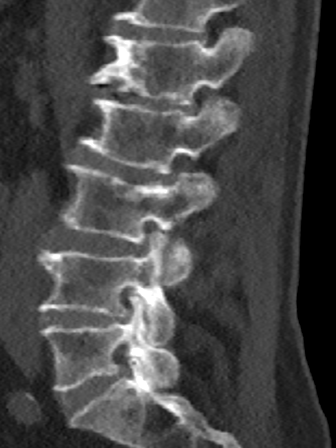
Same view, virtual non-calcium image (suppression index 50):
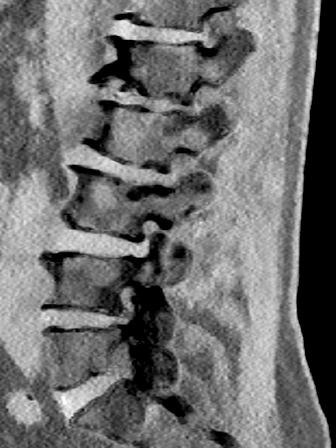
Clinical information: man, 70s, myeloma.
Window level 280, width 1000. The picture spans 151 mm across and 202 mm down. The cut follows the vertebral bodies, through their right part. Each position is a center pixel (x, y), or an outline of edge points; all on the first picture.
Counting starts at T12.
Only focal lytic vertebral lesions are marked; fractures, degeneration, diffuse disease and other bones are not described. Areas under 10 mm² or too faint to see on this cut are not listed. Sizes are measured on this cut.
First image: sagittal CT reformat of the spine, monoenergetic 80 keV image; non-contrast, dual-layer spectral CT.
The image shows T12 to L5.
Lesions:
10 mm osteolytic lesion, at center (163, 76). 7 mm osteolytic lesion, at center (136, 133). 14 mm osteolytic lesion, seen as 2 separate areas, of which the first was measured, center (107, 196) and center (143, 204). 12 mm osteolytic lesion, at center (176, 205).
In all, four osteolytic lesions on this image. The largest measures 14 mm.